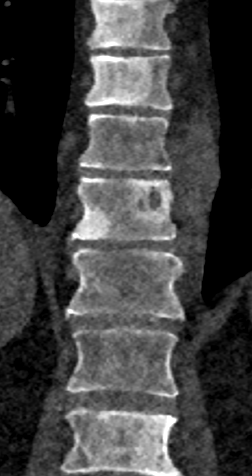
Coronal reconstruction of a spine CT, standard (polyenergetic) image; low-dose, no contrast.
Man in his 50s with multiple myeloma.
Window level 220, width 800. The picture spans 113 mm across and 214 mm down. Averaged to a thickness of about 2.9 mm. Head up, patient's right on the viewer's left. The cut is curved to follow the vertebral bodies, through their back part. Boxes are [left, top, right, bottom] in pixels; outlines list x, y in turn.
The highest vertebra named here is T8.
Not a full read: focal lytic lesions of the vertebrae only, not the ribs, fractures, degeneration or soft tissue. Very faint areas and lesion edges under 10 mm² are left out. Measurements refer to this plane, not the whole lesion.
Levels shown: T8 to L2.
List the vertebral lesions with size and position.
6 x 3 mm focal lytic lesion, at [153, 65, 160, 75]. 5 x 3 mm focal lytic lesion, at [156, 157, 166, 163]. Focal lytic lesion, 9 x 5 mm, at [150, 188, 160, 208].
Total: three focal lytic lesions. The largest measures 9 x 5 mm.